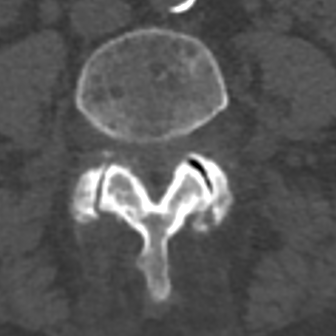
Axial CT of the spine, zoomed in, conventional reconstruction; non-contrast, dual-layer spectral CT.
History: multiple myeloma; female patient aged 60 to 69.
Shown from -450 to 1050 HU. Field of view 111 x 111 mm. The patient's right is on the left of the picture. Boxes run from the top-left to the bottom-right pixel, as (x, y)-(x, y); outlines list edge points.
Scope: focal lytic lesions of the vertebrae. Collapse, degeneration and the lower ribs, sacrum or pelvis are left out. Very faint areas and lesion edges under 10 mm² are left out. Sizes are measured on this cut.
The slice lies in the lumbar spine.
Spine lesions on this image:
Focal osteolytic lesion, 4 x 3 mm, at (94, 89)-(104, 99). 4 x 3 mm focal osteolytic lesion, at (111, 86)-(121, 97). Focal osteolytic lesion, 5 x 3 mm, at (150, 64)-(163, 74).
Total: three focal osteolytic lesions.